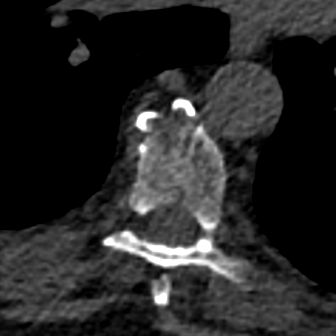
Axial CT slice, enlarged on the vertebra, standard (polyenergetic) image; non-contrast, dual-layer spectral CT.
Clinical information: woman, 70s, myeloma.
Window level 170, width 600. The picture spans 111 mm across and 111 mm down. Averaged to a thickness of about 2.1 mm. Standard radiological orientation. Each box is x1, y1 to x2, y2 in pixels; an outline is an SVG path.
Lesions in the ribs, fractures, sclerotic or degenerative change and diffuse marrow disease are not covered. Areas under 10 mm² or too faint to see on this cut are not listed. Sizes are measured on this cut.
Region: thoracic spine.
The slice cuts parts of T7 and T8.
Spine lesions on this image:
Focal osteolytic lesion, 14 x 10 mm, seen as 3 separate areas, of which the first was measured, x1=152 y1=110 x2=185 y2=151, x1=192 y1=141 x2=202 y2=164 and x1=183 y1=135 x2=191 y2=154.